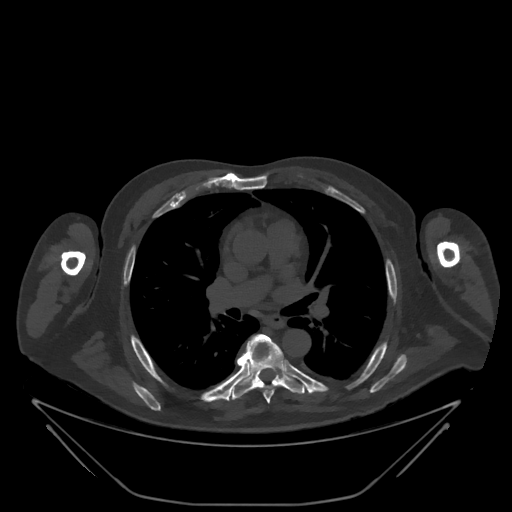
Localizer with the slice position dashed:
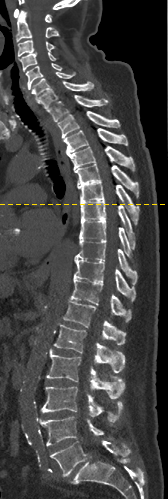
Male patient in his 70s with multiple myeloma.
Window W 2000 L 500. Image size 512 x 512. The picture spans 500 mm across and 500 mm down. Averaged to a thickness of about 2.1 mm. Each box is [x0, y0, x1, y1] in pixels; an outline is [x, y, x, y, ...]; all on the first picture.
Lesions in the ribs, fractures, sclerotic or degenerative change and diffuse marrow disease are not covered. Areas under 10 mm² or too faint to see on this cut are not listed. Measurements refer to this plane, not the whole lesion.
First image: CT, axial slice, full field of view, virtual monoenergetic reconstruction at 40 keV; low-dose technique without contrast.
Levels in the slice: T6 and T7.
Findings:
20 by 14 mm focal lytic lesion, at [253, 343, 268, 358].
In all, one focal lytic lesion on this image.